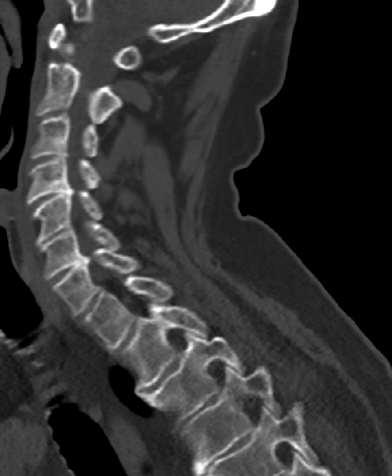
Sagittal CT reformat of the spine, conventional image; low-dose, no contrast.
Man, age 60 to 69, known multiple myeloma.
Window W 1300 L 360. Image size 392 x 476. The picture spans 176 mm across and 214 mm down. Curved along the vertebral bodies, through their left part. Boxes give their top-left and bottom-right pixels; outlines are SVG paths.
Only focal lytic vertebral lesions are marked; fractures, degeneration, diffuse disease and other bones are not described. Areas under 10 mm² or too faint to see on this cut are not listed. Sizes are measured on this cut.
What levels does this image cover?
The image shows C1 to T6.
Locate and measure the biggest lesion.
Lytic lesion, 11 x 8 mm, at x1=206 y1=425 x2=229 y2=444; mean about 70 HU.
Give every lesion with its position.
- Lytic lesion, 11 x 8 mm, at x1=206 y1=425 x2=229 y2=444; mean about 70 HU.
- Lytic lesion, 7 x 5 mm, at x1=248 y1=378 x2=262 y2=389.
- Lytic lesion, 7 x 6 mm, at x1=282 y1=420 x2=296 y2=433.